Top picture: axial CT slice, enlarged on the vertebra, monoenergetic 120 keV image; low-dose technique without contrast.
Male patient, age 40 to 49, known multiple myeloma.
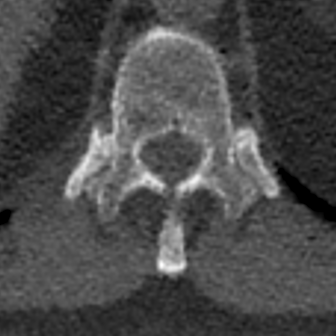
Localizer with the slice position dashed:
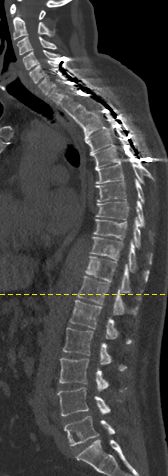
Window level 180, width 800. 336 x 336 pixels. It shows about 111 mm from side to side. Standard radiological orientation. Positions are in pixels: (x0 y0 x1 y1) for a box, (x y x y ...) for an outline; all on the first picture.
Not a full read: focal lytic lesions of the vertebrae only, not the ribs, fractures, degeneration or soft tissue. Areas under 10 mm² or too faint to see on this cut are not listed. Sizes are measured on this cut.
Levels in the slice: T11 and T12.
The vertebra's cross-section is at (86 27 256 221).
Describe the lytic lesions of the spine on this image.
Focal lytic lesion, 13 x 8 mm, outline (149 104 155 104 159 108 165 121 159 125 144 126 136 134 133 126 127 121 127 115 131 110 146 112).
Total: one focal lytic lesion.